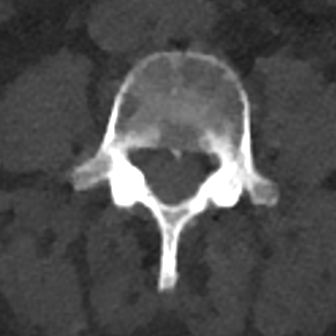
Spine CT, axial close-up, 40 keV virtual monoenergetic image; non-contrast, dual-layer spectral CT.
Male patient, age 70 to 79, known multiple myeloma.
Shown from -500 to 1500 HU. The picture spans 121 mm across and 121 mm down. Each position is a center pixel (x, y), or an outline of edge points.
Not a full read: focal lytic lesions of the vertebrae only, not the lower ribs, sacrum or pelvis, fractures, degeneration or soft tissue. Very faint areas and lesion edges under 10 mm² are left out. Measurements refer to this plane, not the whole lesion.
The slice lies in the lumbar spine.
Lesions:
Lytic lesion, 10 by 5 mm, at center (128, 107).
Total: one lytic lesion.